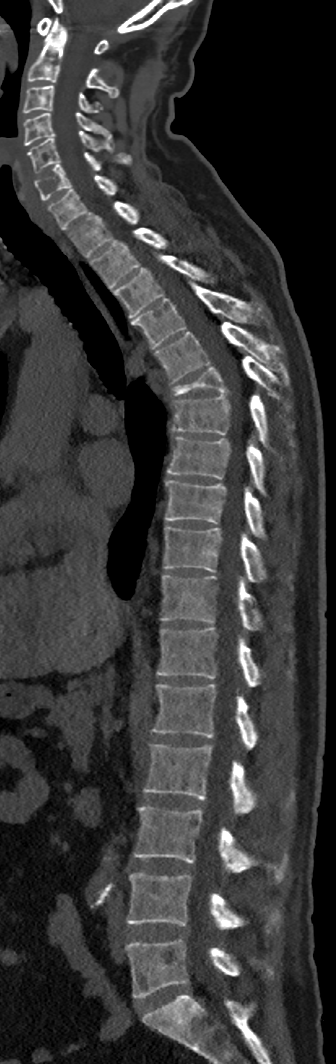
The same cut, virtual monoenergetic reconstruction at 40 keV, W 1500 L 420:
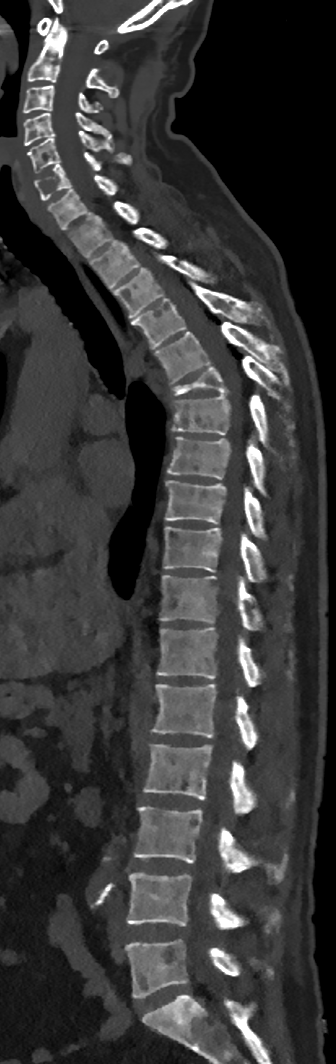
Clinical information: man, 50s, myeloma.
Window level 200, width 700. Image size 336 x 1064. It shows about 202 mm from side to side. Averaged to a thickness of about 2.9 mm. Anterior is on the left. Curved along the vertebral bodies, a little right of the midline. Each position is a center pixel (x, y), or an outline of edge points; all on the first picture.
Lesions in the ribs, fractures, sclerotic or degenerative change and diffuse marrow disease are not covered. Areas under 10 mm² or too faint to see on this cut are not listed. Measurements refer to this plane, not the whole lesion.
First image: sagittal reconstruction of a spine CT, monoenergetic 80 keV image; low-dose, no contrast.
Vertebrae in view: C1 to L5.
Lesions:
0.6 x 0.3 cm lytic lesion, at center (38, 72). 0.9 x 0.6 cm lytic lesion, at center (52, 58). Lytic lesion, 0.7 x 0.4 cm, at center (32, 102). Lytic lesion, 0.5 x 0.3 cm, at center (31, 135). Lytic lesion, 0.6 x 0.4 cm, at center (45, 156). 1.4 x 1.1 cm lytic lesion, at center (48, 183). 0.9 x 0.6 cm lytic lesion, at center (126, 295). 0.6 x 0.5 cm lytic lesion, at center (157, 312). 0.5 x 0.4 cm lytic lesion, at center (165, 306). Lytic lesion, 0.7 x 0.5 cm, at center (210, 381). 0.4 x 0.3 cm lytic lesion, at center (184, 421). Lytic lesion, 0.4 x 0.3 cm, at center (186, 406). 0.5 x 0.3 cm lytic lesion, at center (197, 419). Lytic lesion, 0.5 x 0.3 cm, at center (174, 442). 0.4 x 0.4 cm lytic lesion, at center (196, 468). 0.9 x 0.5 cm lytic lesion, at center (202, 496). Lytic lesion, 0.6 x 0.5 cm, at center (173, 535). Lytic lesion, 1.6 x 0.7 cm, at center (173, 596). 0.5 x 0.4 cm lytic lesion, at center (193, 822). 1.2 x 0.6 cm lytic lesion, at center (142, 981). 1.2 x 0.9 cm lytic lesion, at center (169, 955).
In all, 21 lytic lesions on this image. The largest measures 1.6 x 0.7 cm.